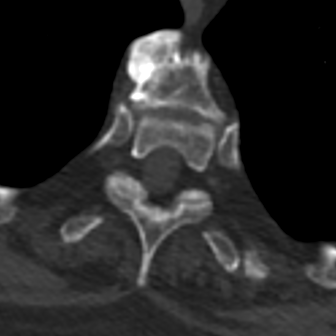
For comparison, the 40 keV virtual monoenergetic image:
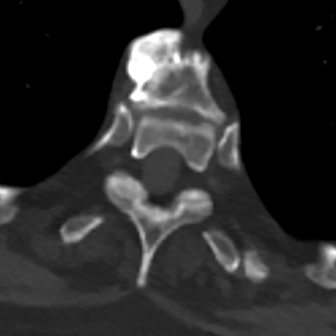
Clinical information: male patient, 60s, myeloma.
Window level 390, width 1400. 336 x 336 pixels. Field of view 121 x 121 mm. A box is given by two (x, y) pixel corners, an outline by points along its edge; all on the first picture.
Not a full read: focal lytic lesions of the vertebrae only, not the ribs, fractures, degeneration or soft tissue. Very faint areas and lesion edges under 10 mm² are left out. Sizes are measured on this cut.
First image: axial CT of the spine, zoomed in, conventional image; unenhanced low-dose dual-energy scan.
Region: thoracic spine.
Levels in the slice: T3, T4 and T5.
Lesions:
No lytic lesion was outlined on this cut.